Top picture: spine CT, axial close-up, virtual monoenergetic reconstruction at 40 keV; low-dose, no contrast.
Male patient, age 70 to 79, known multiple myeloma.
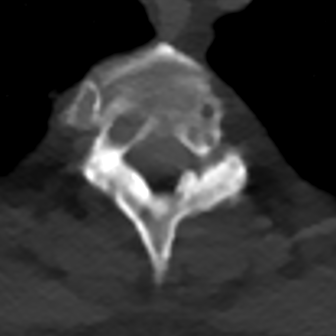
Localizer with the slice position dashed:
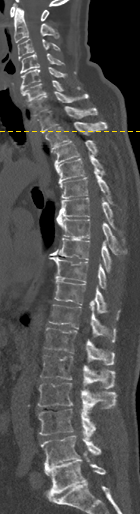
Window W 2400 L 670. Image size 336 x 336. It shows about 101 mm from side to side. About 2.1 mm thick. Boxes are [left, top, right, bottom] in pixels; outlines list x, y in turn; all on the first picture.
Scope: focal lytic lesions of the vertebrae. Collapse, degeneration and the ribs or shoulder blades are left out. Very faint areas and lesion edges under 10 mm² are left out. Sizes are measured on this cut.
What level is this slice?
Levels in the slice: T1 and T2.
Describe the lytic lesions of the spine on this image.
- 12 by 8 mm osteolytic lesion, at [109, 114, 146, 142].